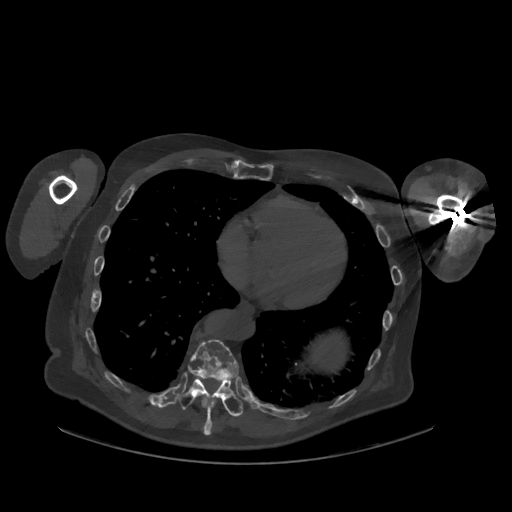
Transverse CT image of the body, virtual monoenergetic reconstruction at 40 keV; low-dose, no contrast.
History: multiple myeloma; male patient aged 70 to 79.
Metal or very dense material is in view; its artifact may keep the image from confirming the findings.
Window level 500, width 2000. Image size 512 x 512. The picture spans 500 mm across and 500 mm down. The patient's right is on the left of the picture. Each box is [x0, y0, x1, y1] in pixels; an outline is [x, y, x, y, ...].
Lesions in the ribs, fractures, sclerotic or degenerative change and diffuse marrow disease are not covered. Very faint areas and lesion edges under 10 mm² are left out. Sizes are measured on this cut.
Thoracic spine.
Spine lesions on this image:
- 1.4 x 1.0 cm osteolytic lesion, in 2 parts (size of the first), [190, 358, 203, 369] and [198, 347, 204, 355].
- 1.7 x 1.3 cm osteolytic lesion, in 3 parts (size of the first), [206, 342, 222, 355], [215, 351, 233, 361] and [222, 363, 226, 367].
- 0.7 x 0.5 cm osteolytic lesion, at [210, 360, 214, 366].
- 1.6 x 1.0 cm osteolytic lesion, at [226, 398, 238, 412].